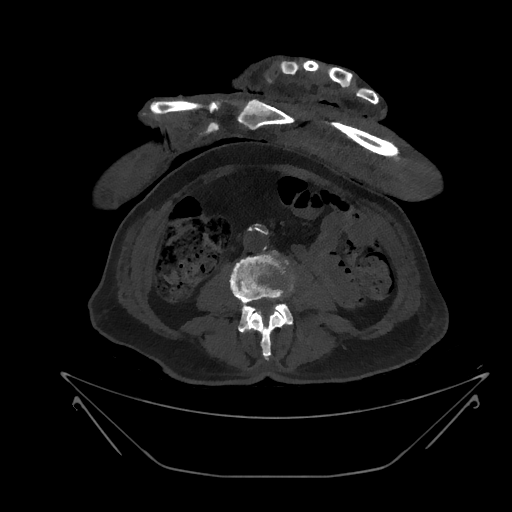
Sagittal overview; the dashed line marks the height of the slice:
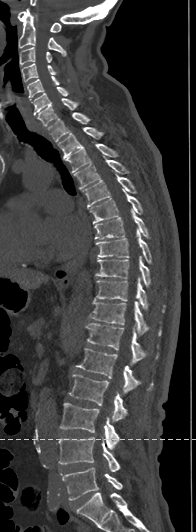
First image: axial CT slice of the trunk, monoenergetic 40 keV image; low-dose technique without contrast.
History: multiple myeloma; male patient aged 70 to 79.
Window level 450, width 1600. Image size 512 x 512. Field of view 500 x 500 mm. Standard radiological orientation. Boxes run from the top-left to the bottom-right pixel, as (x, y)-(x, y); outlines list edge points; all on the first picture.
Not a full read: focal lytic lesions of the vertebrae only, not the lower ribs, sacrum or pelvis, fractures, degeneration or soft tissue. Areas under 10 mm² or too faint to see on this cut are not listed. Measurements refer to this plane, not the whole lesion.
The slice cuts parts of L3 and L4.
The vertebra's cross-section is at (230, 255)-(292, 331).
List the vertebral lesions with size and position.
No lytic lesion is recorded on this cut.